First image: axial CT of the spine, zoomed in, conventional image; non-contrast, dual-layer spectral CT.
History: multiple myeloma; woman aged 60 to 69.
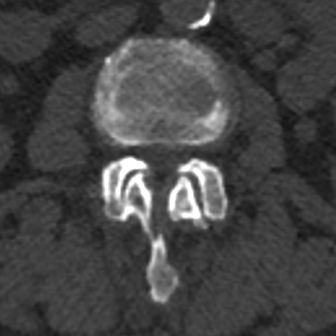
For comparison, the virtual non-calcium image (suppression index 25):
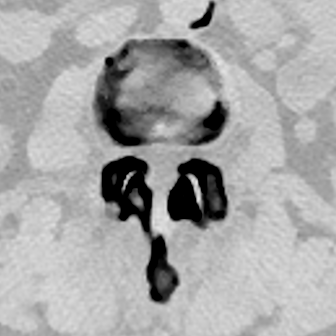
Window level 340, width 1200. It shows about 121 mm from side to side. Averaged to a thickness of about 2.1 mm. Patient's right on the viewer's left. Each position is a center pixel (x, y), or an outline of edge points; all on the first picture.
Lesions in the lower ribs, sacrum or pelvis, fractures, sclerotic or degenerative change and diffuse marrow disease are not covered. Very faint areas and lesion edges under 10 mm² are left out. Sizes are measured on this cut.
Lumbar spine.
The slice cuts parts of L2 and L3.
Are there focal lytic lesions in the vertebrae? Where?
No lytic lesion is recorded on this cut.